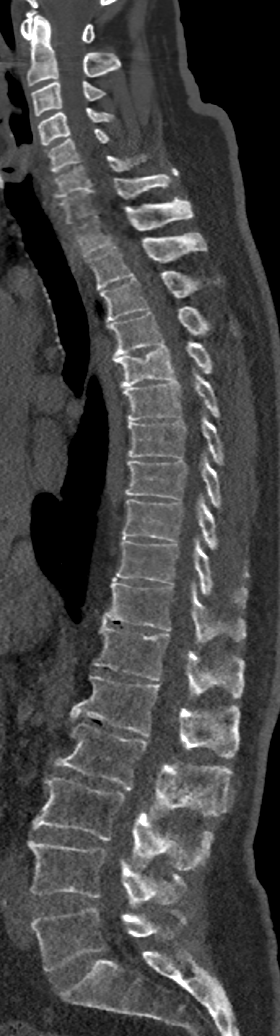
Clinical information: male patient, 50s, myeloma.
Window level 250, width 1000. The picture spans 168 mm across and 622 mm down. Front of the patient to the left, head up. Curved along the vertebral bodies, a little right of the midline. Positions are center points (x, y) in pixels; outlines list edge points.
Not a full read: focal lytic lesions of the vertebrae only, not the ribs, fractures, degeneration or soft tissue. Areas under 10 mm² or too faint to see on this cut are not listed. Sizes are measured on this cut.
Sagittal CT reformat of the spine, conventional image; unenhanced low-dose dual-energy scan.
Vertebrae in view: C1 to L5.
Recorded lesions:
- Lytic lesion, 8 x 4 mm, at center (47, 130).
- Lytic lesion, 7 x 3 mm, at center (135, 369).
- Lytic lesion, 6 x 4 mm, at center (167, 434).
- Lytic lesion, 6 x 3 mm, at center (219, 793).